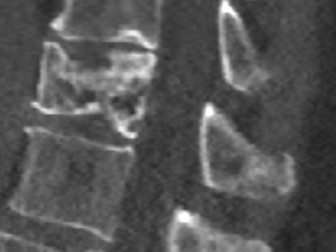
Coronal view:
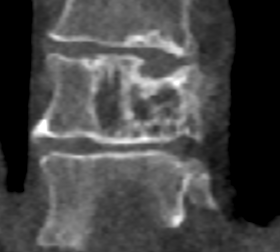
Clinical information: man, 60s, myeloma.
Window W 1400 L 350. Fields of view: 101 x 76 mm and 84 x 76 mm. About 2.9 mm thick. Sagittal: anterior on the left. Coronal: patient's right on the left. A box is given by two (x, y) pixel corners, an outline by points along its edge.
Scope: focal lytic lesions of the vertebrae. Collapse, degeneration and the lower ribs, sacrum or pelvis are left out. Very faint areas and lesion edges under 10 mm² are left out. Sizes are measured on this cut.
Two enlarged CT reformats of a vertebra, sagittal then coronal, conventional reconstruction; non-contrast, dual-layer spectral CT.
Thoracic and lumbar spine.
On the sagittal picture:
1.0 x 0.6 cm focal osteolytic lesion, outline (66, 83) (71, 85) (76, 96) (88, 91) (94, 93) (94, 98) (77, 105) (70, 95) (63, 92) (62, 85).
0.6 x 0.5 cm focal osteolytic lesion, at (119, 96)-(137, 113).
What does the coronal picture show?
- Partly shown focal osteolytic lesion, at (155, 0)-(179, 20).
- 1.5 x 0.7 cm focal osteolytic lesion, at (95, 79)-(119, 128).
- 0.6 x 0.4 cm focal osteolytic lesion, at (134, 102)-(146, 118).
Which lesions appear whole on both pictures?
Sagittal (119, 96)-(137, 113) matches coronal (134, 102)-(146, 118).